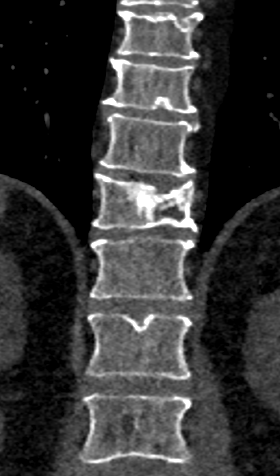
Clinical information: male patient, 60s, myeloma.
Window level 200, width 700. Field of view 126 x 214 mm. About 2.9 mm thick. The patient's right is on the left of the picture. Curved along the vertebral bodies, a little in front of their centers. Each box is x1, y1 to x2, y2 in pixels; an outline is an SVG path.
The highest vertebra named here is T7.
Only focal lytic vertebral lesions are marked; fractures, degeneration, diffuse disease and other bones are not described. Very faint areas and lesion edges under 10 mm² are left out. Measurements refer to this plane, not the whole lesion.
Coronal reconstruction of a spine CT, standard (polyenergetic) image; low-dose technique without contrast.
Levels shown: T7 to L2.
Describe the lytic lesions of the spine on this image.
Focal lytic lesion, 10 by 6 mm, at x1=122 y1=71 x2=134 y2=92. 10 by 6 mm focal lytic lesion, at x1=127 y1=132 x2=139 y2=153. Focal lytic lesion, 13 by 6 mm, at x1=155 y1=207 x2=183 y2=220. 9 by 6 mm focal lytic lesion, at x1=122 y1=415 x2=134 y2=434.
Total: four focal lytic lesions. The largest measures 13 by 6 mm.